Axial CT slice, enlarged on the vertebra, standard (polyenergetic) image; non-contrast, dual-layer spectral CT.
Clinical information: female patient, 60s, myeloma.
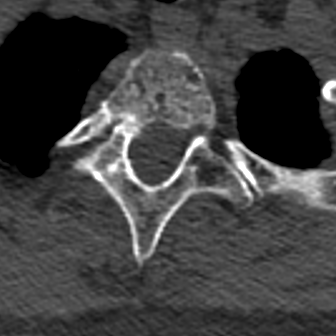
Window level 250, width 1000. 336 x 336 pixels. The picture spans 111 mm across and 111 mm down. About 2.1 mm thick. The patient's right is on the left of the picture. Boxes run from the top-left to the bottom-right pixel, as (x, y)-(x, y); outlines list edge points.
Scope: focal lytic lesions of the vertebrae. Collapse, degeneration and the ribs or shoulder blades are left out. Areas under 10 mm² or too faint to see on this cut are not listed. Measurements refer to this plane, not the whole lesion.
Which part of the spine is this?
The slice lies in the thoracic spine.
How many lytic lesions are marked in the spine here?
Two osteolytic lesions.
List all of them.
Osteolytic lesion, 6 x 3 mm, at (186, 66)-(197, 82).
Osteolytic lesion, 8 x 6 mm, at (198, 162)-(222, 183).